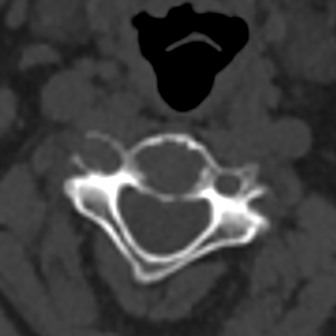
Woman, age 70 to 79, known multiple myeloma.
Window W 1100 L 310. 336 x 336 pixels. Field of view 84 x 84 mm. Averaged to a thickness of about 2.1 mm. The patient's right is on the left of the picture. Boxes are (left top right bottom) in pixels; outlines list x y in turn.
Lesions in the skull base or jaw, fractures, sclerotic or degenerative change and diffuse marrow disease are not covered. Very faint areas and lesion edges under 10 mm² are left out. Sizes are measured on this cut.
Axial CT of the spine, zoomed in, conventional reconstruction; unenhanced low-dose dual-energy scan.
The slice lies in the cervical spine.
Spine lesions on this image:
17 by 13 mm focal osteolytic lesion, at (137 142 204 193); about 40 HU inside.
Summary: one focal osteolytic lesion.